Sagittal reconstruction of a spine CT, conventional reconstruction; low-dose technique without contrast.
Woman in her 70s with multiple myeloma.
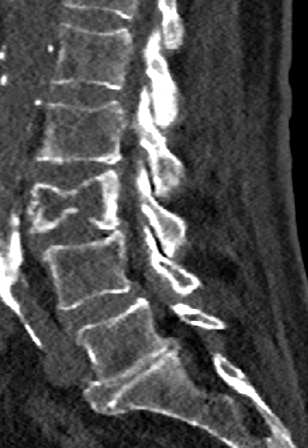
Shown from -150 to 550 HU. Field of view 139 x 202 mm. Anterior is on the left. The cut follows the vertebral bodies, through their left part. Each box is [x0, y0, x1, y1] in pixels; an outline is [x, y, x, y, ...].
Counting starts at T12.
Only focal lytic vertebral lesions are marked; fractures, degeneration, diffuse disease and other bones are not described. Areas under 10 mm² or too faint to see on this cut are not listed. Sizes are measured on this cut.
Levels shown: T12 to L5.
Recorded lesions:
31 mm focal osteolytic lesion, in 2 parts (size of the first), outline [92, 182, 99, 183, 103, 203, 100, 219, 94, 216, 69, 217, 78, 212, 78, 208, 75, 206, 62, 208, 58, 215, 51, 220, 44, 216, 46, 206, 41, 199, 40, 189, 46, 189, 50, 195, 53, 194, 61, 200, 65, 198, 73, 200, 80, 196, 81, 189, 86, 188] and [50, 181, 80, 188]. Focal osteolytic lesion, 12 mm, at [59, 251, 85, 273].
In all, two focal osteolytic lesions on this image. The largest measures 31 mm.